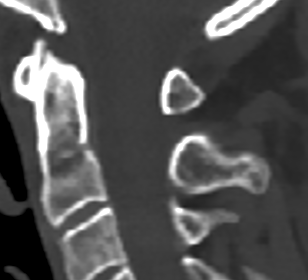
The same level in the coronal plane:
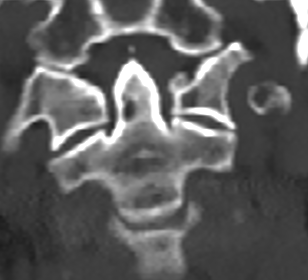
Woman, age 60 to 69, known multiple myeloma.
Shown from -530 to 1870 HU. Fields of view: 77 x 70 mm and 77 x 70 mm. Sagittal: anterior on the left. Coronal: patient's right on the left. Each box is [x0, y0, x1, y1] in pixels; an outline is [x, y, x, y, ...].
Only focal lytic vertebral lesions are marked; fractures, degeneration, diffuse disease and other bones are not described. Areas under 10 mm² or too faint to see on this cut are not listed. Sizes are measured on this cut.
Two enlarged CT reformats of a vertebra, sagittal then coronal, monoenergetic 40 keV image; low-dose, no contrast.
Cervical spine.
Centered on C2. Neighbors in view: C1, C3 and C4.
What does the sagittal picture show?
Lytic lesion, 9 x 6 mm, at [50, 153, 82, 175].
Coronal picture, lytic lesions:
12 x 7 mm lytic lesion, outline [132, 144, 137, 145, 130, 155, 132, 158, 159, 158, 160, 163, 149, 165, 146, 171, 115, 173, 112, 169, 116, 158].
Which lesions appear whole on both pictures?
Sagittal [50, 153, 82, 175] matches coronal [112, 144, 160, 173]; AP 8 mm, transverse 12 mm, craniocaudal 7 mm.